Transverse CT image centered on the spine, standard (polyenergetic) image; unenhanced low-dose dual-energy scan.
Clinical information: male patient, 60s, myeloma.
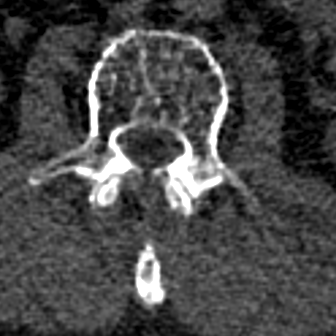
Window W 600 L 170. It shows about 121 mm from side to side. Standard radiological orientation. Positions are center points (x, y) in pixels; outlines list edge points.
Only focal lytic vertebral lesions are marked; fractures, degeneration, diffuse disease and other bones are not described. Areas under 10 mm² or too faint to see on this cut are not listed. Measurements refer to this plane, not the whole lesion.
Region: lumbar spine.
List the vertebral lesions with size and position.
Lytic lesion, 2.6 x 1.5 cm, outline (116, 68) (123, 69) (122, 73) (129, 87) (132, 90) (139, 90) (140, 93) (135, 98) (129, 113) (129, 120) (119, 122) (102, 136) (98, 112) (103, 105) (100, 101) (98, 82) (104, 82) (112, 89) (114, 88) (117, 83). 1.7 x 0.9 cm lytic lesion, seen as 6 separate areas, of which the first was measured, center (197, 124), center (162, 52), outline (163, 93) (167, 93) (172, 98) (175, 104) (175, 112) (172, 115) (169, 111) (163, 110) (157, 119) (146, 113) (142, 115) (141, 107) (148, 103) (158, 106) (163, 100), center (196, 60), center (212, 85) and center (129, 53).
Summary: two lytic lesions. The largest measures 2.6 x 1.5 cm.